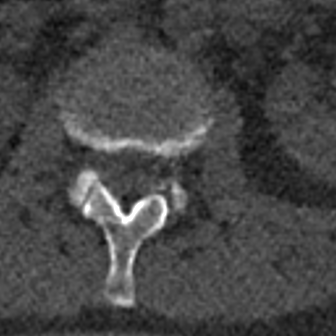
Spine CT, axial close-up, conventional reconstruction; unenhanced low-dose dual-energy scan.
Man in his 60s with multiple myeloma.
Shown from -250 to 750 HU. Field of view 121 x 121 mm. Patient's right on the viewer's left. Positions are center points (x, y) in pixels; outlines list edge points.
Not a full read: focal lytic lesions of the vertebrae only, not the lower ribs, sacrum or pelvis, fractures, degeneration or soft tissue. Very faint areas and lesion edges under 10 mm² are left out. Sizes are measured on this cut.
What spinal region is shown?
Region: lumbar spine.
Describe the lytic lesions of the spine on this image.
No lytic lesion is recorded on this cut.